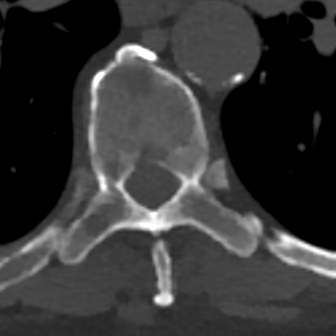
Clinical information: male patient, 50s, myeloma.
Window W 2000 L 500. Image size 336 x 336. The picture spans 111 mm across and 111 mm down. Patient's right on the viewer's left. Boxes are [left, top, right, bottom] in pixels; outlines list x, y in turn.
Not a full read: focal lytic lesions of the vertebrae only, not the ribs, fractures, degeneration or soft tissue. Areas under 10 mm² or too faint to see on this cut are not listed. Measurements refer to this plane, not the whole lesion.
Axial CT of the spine, zoomed in, virtual monoenergetic reconstruction at 40 keV; unenhanced low-dose dual-energy scan.
Thoracic spine.
Vertebra: [59, 46, 256, 262].
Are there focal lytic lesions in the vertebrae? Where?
[{"label": "lytic lesion", "size": "16 x 10 mm", "location": "[107, 66, 152, 95]"}]